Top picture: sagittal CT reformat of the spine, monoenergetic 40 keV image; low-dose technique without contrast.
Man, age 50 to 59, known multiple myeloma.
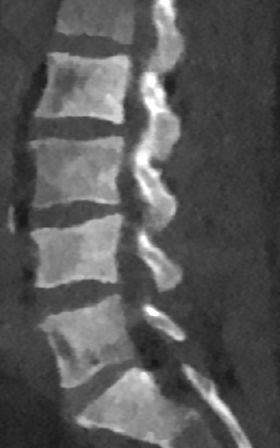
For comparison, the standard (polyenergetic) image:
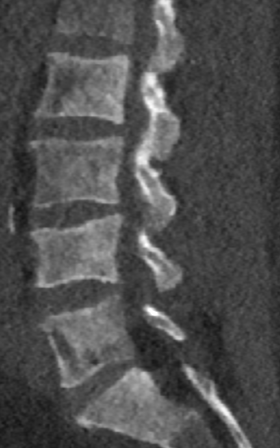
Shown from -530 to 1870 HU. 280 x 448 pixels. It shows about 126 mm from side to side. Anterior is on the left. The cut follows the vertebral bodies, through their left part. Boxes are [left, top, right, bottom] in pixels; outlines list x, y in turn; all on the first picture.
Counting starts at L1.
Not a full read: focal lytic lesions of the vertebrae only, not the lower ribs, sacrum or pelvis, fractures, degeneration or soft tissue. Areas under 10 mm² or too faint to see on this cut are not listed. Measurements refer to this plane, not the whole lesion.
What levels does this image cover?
The image shows L1 to L5.
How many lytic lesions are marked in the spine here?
Two focal osteolytic lesions.
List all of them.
- Focal osteolytic lesion, 2.1 x 1.2 cm, outline [69, 70, 83, 79, 80, 83, 73, 85, 70, 91, 60, 95, 59, 100, 61, 106, 58, 111, 52, 112, 52, 103, 56, 92, 54, 86, 56, 74, 59, 72, 66, 73].
- Focal osteolytic lesion, 1.4 x 0.6 cm, at [52, 332, 72, 358].